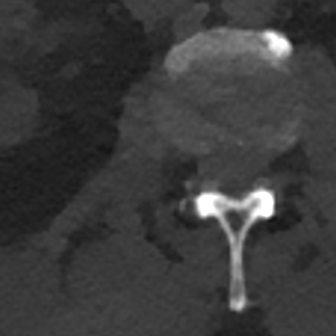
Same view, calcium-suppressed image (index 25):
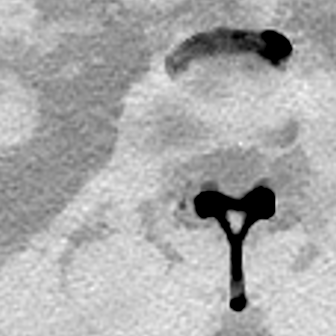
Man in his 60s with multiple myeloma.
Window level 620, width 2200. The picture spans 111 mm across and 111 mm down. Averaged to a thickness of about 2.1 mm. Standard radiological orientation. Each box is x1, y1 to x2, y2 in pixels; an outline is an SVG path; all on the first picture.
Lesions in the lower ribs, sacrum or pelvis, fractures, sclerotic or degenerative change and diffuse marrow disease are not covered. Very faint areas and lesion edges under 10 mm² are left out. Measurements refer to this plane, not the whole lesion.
Top picture: spine CT, axial close-up, 40 keV virtual monoenergetic image; low-dose technique without contrast.
Region: lumbar spine.
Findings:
No lytic lesion was outlined on this cut.